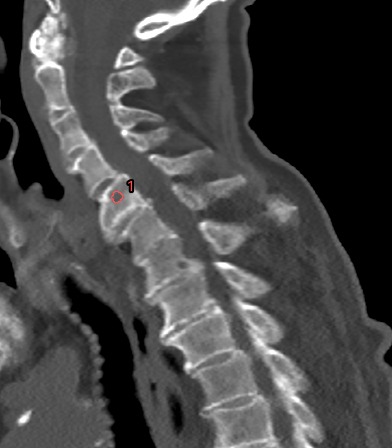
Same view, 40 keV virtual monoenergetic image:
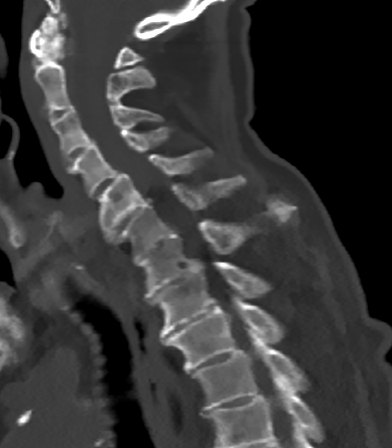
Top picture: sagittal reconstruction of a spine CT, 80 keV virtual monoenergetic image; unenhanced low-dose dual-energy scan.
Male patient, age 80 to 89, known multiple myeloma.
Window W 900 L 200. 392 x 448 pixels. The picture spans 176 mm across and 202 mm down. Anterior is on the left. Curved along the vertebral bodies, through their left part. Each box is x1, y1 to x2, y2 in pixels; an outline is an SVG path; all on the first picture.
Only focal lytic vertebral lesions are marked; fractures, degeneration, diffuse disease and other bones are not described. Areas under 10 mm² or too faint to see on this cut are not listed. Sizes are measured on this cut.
Vertebrae in view: C1 to T5.
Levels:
C1: x1=29 y1=16 x2=139 y2=67
C2: x1=34 y1=19 x2=154 y2=113
C3: x1=51 y1=102 x2=163 y2=155
C4: x1=68 y1=128 x2=169 y2=193
C5: x1=99 y1=154 x2=195 y2=236
C6: x1=108 y1=176 x2=244 y2=261
C7: x1=136 y1=205 x2=291 y2=297
T1: x1=153 y1=263 x2=267 y2=335
T2: x1=165 y1=299 x2=282 y2=369
T3: x1=194 y1=333 x2=306 y2=409
T4: x1=208 y1=379 x2=321 y2=447
T5: x1=260 y1=425 x2=312 y2=447
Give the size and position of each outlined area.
1. Osteolytic lesion, 0.4 x 0.4 cm, at x1=112 y1=192 x2=121 y2=201.